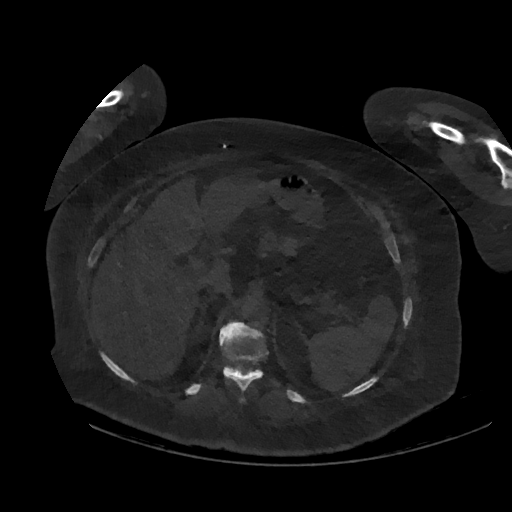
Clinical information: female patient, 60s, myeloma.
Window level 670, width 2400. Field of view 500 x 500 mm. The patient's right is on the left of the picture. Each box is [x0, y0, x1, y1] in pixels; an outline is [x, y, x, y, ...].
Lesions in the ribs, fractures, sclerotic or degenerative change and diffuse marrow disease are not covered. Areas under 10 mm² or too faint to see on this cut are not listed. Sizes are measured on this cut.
Axial CT slice of the trunk, virtual monoenergetic reconstruction at 40 keV; unenhanced low-dose dual-energy scan.
Thoracic spine.
Levels in the slice: T11 and T12.
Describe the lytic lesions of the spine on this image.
No lytic lesion was outlined on this cut.